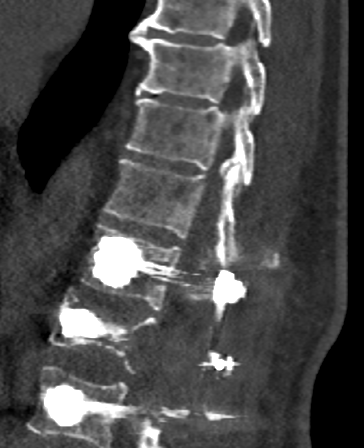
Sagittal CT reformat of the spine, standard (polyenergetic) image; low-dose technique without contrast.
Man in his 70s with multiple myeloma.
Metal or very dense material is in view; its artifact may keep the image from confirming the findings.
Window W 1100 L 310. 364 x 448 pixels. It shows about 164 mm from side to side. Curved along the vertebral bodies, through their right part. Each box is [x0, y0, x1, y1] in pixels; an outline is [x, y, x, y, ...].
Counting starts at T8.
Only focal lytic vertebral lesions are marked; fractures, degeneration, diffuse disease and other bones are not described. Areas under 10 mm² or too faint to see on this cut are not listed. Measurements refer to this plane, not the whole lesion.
Vertebrae in view: T8 to L2.
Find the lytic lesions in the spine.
| Finding | Size | Location |
|---|---|---|
| osteolytic lesion | 5 x 3 mm | [171, 16, 178, 26] |
| osteolytic lesion | 4 x 3 mm | [206, 113, 213, 122] |